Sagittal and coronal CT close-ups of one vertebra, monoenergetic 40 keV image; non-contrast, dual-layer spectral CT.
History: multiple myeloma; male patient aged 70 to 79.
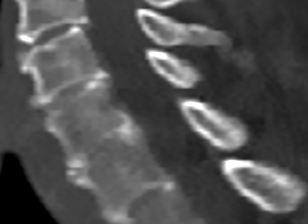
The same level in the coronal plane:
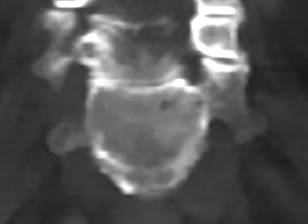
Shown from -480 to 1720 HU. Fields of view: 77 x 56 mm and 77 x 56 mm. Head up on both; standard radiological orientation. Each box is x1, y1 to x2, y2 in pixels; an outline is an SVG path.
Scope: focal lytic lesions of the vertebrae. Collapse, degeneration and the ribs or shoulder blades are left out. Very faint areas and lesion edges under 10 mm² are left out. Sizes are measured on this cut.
Region: cervical and thoracic spine.
Centered on C6. Neighbors in view: C4, C5, C7 and T1.
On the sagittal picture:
No lytic lesion was outlined on this cut.
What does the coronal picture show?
No lytic lesion was outlined on this cut.